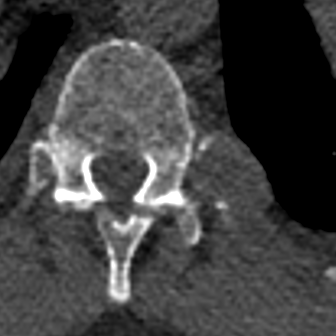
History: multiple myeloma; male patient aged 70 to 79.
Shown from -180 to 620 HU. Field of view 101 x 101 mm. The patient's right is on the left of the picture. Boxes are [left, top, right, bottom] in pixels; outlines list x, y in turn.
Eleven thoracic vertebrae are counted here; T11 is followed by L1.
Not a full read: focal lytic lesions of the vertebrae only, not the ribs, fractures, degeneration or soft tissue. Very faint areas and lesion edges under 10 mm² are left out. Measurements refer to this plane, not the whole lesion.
Transverse CT image centered on the spine, conventional reconstruction; low-dose technique without contrast.
Region: thoracic spine.
Vertebra: [49, 39, 200, 243].
Lesions:
No lytic lesion is recorded on this cut.